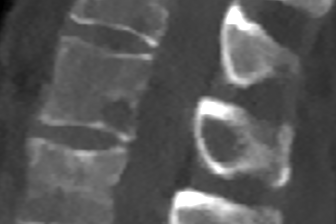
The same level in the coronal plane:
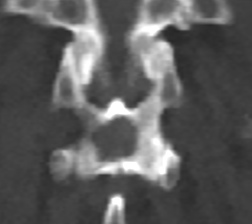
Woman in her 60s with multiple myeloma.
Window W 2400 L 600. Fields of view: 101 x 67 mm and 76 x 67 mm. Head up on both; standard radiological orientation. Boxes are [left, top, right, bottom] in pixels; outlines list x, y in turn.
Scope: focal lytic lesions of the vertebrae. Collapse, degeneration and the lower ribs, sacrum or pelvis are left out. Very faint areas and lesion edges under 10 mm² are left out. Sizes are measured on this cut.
Sagittal and coronal CT close-ups of one vertebra, monoenergetic 40 keV image; low-dose, no contrast.
Region: thoracic and lumbar spine.
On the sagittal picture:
- 0.9 x 0.8 cm lytic lesion, at [102, 100, 131, 127].
- 1.2 x 0.8 cm lytic lesion, at [204, 122, 236, 159].
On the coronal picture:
1.2 x 1.0 cm lytic lesion, at [96, 122, 133, 154].
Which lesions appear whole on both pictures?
Sagittal [204, 122, 236, 159] matches coronal [96, 122, 133, 154]; AP 10 mm, transverse 11 mm, craniocaudal 11 mm.